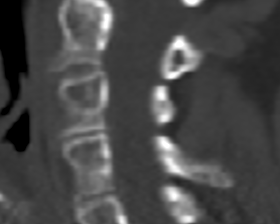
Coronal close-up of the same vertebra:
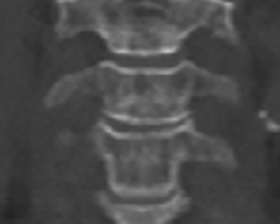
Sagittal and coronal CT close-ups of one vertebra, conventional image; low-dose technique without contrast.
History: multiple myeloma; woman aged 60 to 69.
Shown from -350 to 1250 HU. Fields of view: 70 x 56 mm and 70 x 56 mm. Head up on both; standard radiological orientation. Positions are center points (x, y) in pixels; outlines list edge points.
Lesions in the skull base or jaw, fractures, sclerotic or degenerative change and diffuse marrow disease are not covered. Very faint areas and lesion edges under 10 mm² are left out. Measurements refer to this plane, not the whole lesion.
Region: cervical spine.
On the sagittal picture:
| Finding | Size | Location |
|---|---|---|
| focal lytic lesion | 5 x 4 mm | center (75, 92) |
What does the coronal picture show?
| Finding | Size | Location |
|---|---|---|
| focal lytic lesion | partly shown | center (143, 8) |
| focal lytic lesion | 7 x 4 mm | center (107, 81) |
| focal lytic lesion | 6 x 4 mm | center (182, 79) |
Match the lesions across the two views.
The lesion at center (75, 92) (sagittal) is the one at center (182, 79) (coronal): 4 mm front to back, 5 mm side to side, 5 mm tall.